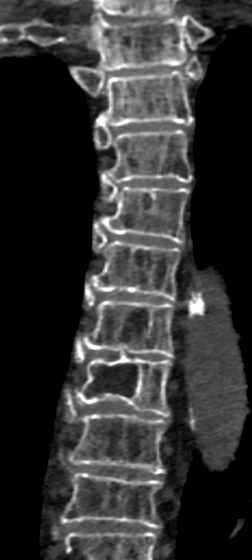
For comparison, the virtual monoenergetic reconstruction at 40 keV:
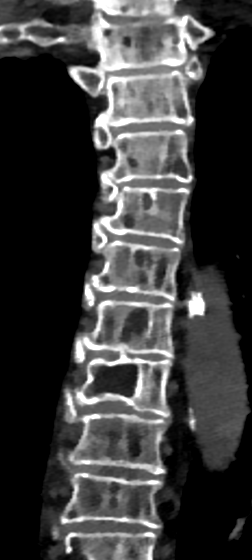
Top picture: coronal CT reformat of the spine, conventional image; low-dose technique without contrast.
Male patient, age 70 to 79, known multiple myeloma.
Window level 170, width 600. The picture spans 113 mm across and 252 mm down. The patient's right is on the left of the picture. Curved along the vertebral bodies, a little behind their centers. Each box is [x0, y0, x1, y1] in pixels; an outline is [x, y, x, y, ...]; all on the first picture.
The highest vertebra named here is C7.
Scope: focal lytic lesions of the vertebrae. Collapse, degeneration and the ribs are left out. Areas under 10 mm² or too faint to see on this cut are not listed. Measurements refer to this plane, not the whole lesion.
The image shows C7 to T10.
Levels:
C7: [59, 0, 178, 15]; T1: [96, 16, 186, 69]; T2: [103, 71, 193, 125]; T3: [111, 130, 191, 181]; T4: [105, 187, 188, 241]; T5: [94, 241, 180, 297]; T6: [85, 302, 173, 355]; T7: [77, 359, 170, 415]; T8: [70, 414, 167, 473]; T9: [61, 473, 160, 526]; T10: [66, 533, 156, 559]
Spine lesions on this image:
| Label | Size on this cut | Position |
|---|---|---|
| osteolytic lesion | 5 mm | seen as 2 separate areas, of which the first was measured, [123, 36, 130, 46] and [143, 28, 149, 41] |
| osteolytic lesion | 7 mm | [175, 103, 186, 117] |
| osteolytic lesion | 5 mm | seen as 2 separate areas, of which the first was measured, [127, 158, 136, 166] and [118, 142, 126, 151] |
| osteolytic lesion | 19 mm, about 20 HU inside | [164, 138, 186, 177] |
| osteolytic lesion | 8 mm | seen as 2 separate areas, of which the first was measured, [120, 214, 134, 228] and [142, 193, 152, 208] |
| osteolytic lesion | 5 mm | [101, 276, 110, 283] |
| osteolytic lesion | 15 mm, about -10 HU inside | seen as 3 separate areas, of which the first was measured, [155, 257, 167, 288], [135, 251, 151, 265] and [140, 272, 145, 282] |
| osteolytic lesion | 19 mm, about -30 HU inside | seen as 3 separate areas, of which the first was measured, [120, 308, 147, 342], [96, 313, 113, 342] and [148, 330, 156, 345] |
| osteolytic lesion | 27 mm, about -40 HU inside | seen as 2 separate areas, of which the first was measured, outline [122, 364, 138, 366, 136, 385, 130, 396, 115, 392, 103, 392, 99, 397, 85, 394, 86, 388, 94, 379, 92, 368] and [155, 370, 160, 385] |
| osteolytic lesion | 6 mm | [109, 430, 119, 443] |
| osteolytic lesion | 14 mm, about -30 HU inside | [127, 428, 141, 458] |
| osteolytic lesion | 10 mm, about -20 HU inside | [87, 487, 100, 508] |
| osteolytic lesion | 14 mm, about -20 HU inside | [127, 487, 143, 517] |
| osteolytic lesion | partly visible, about -30 HU inside | [70, 537, 86, 559] |
| osteolytic lesion | partly visible | [129, 549, 138, 559] |